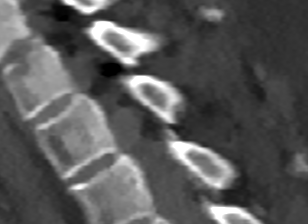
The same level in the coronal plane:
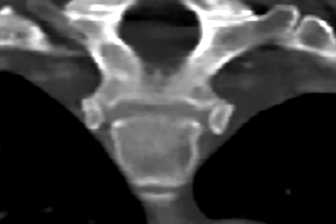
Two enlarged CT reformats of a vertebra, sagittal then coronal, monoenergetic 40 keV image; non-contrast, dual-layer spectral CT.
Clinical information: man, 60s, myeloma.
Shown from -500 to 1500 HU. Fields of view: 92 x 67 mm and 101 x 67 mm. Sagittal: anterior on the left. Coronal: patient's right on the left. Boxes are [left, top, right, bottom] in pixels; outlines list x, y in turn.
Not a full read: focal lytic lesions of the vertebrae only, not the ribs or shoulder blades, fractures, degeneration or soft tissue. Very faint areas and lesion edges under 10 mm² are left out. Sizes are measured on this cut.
The pictures show the cervical and thoracic spine.
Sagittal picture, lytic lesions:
Focal osteolytic lesion, 1.0 x 0.4 cm, outline [49, 136, 60, 140, 61, 147, 70, 154, 70, 162, 65, 164, 59, 160, 49, 146].
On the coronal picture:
0.8 x 0.5 cm focal osteolytic lesion, at [173, 142, 190, 166].
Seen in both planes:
Sagittal [49, 136, 70, 164] matches coronal [173, 142, 190, 166]; AP 6 mm, transverse 5 mm, craniocaudal 8 mm.